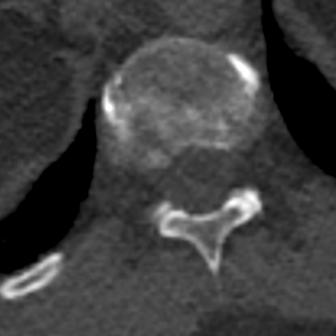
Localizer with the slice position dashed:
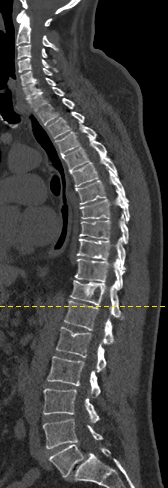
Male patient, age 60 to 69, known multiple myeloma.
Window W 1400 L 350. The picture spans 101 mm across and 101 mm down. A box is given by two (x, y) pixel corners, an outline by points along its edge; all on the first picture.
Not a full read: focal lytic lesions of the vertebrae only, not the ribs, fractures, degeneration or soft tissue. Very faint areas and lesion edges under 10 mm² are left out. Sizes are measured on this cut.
First image: axial CT slice, enlarged on the vertebra, conventional image; low-dose technique without contrast.
Levels in the slice: T11 and T12.
Spine lesions on this image:
No focal lytic lesion is marked on this image.